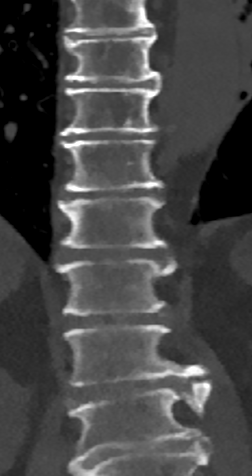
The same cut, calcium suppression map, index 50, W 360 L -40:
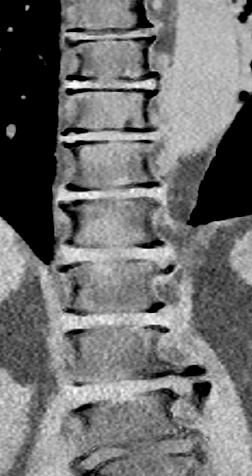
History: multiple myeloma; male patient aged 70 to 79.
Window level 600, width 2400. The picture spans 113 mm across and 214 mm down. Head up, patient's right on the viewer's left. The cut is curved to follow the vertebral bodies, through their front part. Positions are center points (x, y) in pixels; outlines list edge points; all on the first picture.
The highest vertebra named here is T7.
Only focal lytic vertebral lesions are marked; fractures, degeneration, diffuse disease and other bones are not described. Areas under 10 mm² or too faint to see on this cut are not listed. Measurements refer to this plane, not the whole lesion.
First image: spine CT, coronal reformat, 40 keV virtual monoenergetic image; low-dose technique without contrast.
Vertebrae in view: T7 to L3.
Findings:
4 mm focal lytic lesion, at center (100, 48). 14 mm focal lytic lesion, outline (113, 44) (120, 44) (123, 47) (133, 50) (129, 52) (126, 58) (124, 69) (118, 69) (112, 73) (108, 69) (106, 62). Focal lytic lesion, 13 mm, at center (118, 105). 11 mm focal lytic lesion, outline (98, 147) (102, 147) (107, 151) (107, 156) (100, 166) (86, 161) (86, 156) (84, 154) (85, 152) (93, 152).
In all, four focal lytic lesions on this image. Largest: 14 mm.